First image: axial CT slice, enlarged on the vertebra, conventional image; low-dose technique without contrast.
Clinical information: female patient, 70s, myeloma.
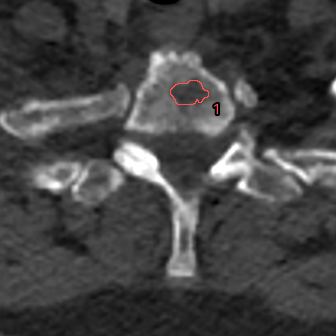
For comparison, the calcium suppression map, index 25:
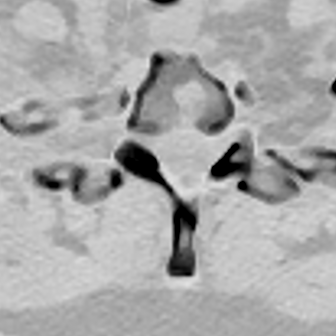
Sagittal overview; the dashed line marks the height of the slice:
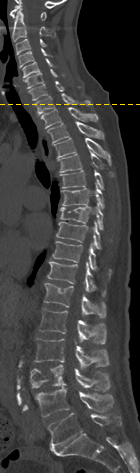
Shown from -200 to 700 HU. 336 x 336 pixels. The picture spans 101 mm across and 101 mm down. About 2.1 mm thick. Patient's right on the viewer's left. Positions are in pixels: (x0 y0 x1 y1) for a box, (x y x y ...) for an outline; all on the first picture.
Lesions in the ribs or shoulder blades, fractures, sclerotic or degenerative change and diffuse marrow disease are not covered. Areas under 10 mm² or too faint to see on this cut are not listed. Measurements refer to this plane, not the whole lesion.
The slice cuts parts of T1 and T2.
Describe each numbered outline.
1. 11 x 7 mm focal osteolytic lesion, at (171 81 207 103).